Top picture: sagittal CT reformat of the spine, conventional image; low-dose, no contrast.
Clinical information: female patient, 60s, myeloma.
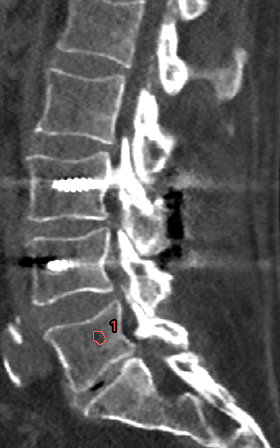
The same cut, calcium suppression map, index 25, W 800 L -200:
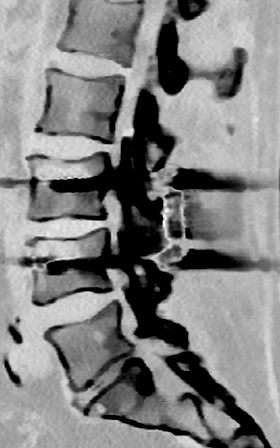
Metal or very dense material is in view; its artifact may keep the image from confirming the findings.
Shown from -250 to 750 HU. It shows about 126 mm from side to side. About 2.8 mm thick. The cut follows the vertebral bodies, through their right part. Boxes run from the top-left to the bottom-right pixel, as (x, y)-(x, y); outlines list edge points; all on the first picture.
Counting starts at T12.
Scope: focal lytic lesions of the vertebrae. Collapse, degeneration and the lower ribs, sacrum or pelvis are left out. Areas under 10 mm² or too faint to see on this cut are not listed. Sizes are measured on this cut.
Vertebrae in view: T12 to L5.
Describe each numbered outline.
1. Osteolytic lesion, 0.6 x 0.4 cm, at (94, 332)-(104, 343).